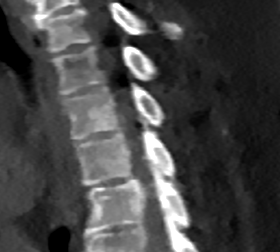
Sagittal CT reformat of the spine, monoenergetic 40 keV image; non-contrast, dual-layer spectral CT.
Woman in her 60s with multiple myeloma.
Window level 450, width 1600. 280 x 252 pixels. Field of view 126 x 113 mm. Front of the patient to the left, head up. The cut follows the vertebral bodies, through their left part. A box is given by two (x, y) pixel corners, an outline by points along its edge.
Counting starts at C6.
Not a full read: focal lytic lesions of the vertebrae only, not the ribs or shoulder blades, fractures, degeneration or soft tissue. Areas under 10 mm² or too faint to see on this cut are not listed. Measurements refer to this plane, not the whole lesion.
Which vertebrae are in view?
Levels shown: C6 to T5.
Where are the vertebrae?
C6: (27, 0)-(78, 22)
C7: (38, 3)-(182, 51)
T1: (53, 46)-(155, 93)
T2: (66, 86)-(162, 138)
T3: (77, 129)-(173, 185)
T4: (85, 168)-(189, 234)
T5: (86, 213)-(197, 251)
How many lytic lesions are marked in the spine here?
One focal lytic lesion.
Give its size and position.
Focal lytic lesion, 11 mm, at (64, 58)-(88, 69).